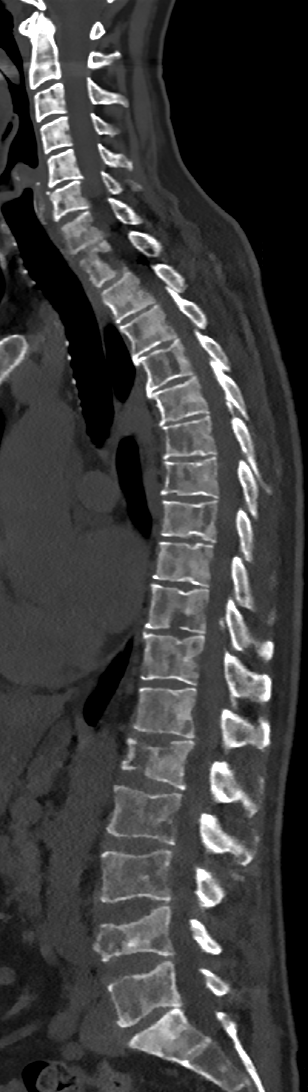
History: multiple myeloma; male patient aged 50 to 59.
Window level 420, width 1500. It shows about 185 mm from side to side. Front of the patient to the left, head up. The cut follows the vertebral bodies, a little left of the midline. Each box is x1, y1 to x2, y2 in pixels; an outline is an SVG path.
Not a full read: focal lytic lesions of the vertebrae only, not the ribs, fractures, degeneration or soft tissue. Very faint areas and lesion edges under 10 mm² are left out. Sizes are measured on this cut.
Sagittal CT reformat of the spine, virtual monoenergetic reconstruction at 40 keV; unenhanced low-dose dual-energy scan.
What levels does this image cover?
Vertebrae in view: C1 to L5.
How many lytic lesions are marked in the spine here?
21 focal lytic lesions.
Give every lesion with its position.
- Focal lytic lesion, 15 mm, at x1=99 y1=252 x2=121 y2=268.
- Focal lytic lesion, 6 mm, at x1=145 y1=249 x2=153 y2=253.
- Focal lytic lesion, 8 mm, at x1=134 y1=325 x2=139 y2=338.
- Focal lytic lesion, 18 mm, seen as 2 separate areas, of which the first was measured, outline M150 357H154L157 361L162 360L164 363V367L167 369V377L156 385L154 384L151 376V371L148 367V360Z and x1=166 y1=351 x2=179 y2=374.
- Focal lytic lesion, 6 mm, at x1=164 y1=403 x2=171 y2=411.
- Focal lytic lesion, 19 mm, outline M179 428H181V430L190 437V450H188L189 443L184 439L181 442V448L170 444L168 429H171L174 432Z.
- Focal lytic lesion, 14 mm, at x1=169 y1=466 x2=176 y2=488.
- Focal lytic lesion, 7 mm, at x1=183 y1=469 x2=190 y2=479.
- Focal lytic lesion, 11 mm, seen as 2 separate areas, of which the first was measured, x1=203 y1=506 x2=210 y2=523 and x1=193 y1=508 x2=199 y2=516.
- Focal lytic lesion, 27 mm, outline M204 600L205 619L204 618L202 623L199 625V629H191L188 626H179L177 628L170 627L171 625L169 620L171 617V612H174L176 608L180 609V611L186 616L196 615L202 610Z.
- Focal lytic lesion, 8 mm, at x1=175 y1=644 x2=185 y2=655.
- Focal lytic lesion, 4 mm, at x1=191 y1=642 x2=197 y2=648.
- Focal lytic lesion, 6 mm, at x1=228 y1=669 x2=235 y2=674.
- Focal lytic lesion, 10 mm, at x1=168 y1=707 x2=175 y2=722.
- Focal lytic lesion, 14 mm, seen as 2 separate areas, of which the first was measured, x1=130 y1=749 x2=148 y2=768 and x1=159 y1=750 x2=173 y2=757.
- Focal lytic lesion, 17 mm, outline M173 812H175V826L172 829V834L168 837L164 835H159L155 826L161 821H165L168 818V815Z.
- Focal lytic lesion, 22 mm, outline M145 858H152L154 860L153 862L157 866L155 875L157 877L159 876L162 879L164 885V888L162 890H155L156 888L151 883L149 875L145 874L146 869L150 864Z.
- Focal lytic lesion, 17 mm, outline M115 928L118 931H122L125 935L121 941V950L119 951L116 948L113 951V942H110L108 944L106 951L101 949L100 941L104 932L113 931Z.
- Focal lytic lesion, 11 mm, at x1=151 y1=931 x2=165 y2=949.
- Focal lytic lesion, 9 mm, at x1=130 y1=1003 x2=141 y2=1017.
- Focal lytic lesion, 9 mm, at x1=148 y1=989 x2=159 y2=1000.